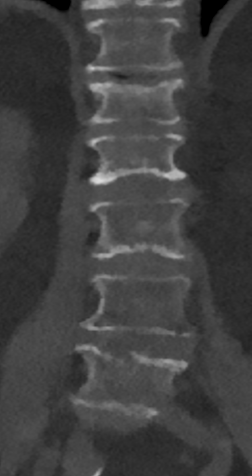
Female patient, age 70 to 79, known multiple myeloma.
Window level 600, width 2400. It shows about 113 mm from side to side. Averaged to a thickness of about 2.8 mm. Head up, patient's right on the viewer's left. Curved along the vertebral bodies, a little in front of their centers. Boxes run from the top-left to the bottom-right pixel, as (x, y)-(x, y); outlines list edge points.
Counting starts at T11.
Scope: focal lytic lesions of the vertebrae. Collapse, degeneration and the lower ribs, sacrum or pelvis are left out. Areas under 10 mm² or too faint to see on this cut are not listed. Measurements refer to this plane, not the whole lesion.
Coronal CT reformat of the spine, monoenergetic 40 keV image; non-contrast, dual-layer spectral CT.
The image shows T11 to L5.
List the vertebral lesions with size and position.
8 x 4 mm focal osteolytic lesion, at (150, 108)-(166, 119).
5 x 4 mm focal osteolytic lesion, at (105, 308)-(115, 316).
5 x 3 mm focal osteolytic lesion, at (175, 324)-(185, 333).